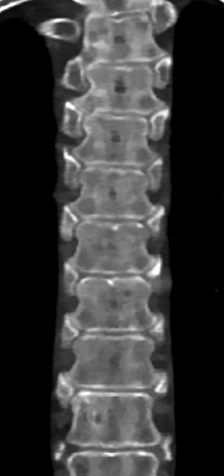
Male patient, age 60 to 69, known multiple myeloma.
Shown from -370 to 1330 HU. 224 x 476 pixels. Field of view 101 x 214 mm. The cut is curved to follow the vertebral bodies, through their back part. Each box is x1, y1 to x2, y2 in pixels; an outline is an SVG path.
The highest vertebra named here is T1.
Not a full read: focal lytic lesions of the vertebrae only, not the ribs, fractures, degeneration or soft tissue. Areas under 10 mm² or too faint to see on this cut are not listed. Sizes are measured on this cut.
Spine CT, coronal reformat, virtual monoenergetic reconstruction at 40 keV; non-contrast, dual-layer spectral CT.
Levels shown: T1 to T10.
Recorded lesions:
| Label | Size on this cut | Position |
|---|---|---|
| focal lytic lesion | partly shown | x1=108 y1=0 x2=121 y2=9 |
| focal lytic lesion | 6 mm | x1=76 y1=464 x2=88 y2=471 |